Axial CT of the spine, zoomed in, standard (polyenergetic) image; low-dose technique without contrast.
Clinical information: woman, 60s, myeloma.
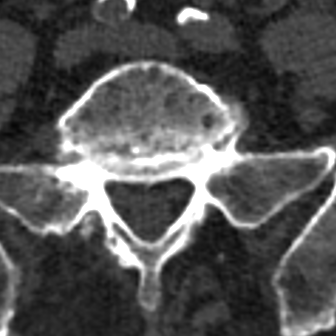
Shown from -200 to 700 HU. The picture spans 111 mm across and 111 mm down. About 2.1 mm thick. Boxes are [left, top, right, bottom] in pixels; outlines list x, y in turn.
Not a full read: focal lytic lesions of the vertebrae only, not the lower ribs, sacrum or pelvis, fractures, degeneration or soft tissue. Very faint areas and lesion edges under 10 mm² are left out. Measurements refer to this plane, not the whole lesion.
Region: lumbar spine.
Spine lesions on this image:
| Label | Size on this cut | Position |
|---|---|---|
| focal lytic lesion | 5 by 3 mm | [147, 68, 157, 80] |
| focal lytic lesion | 5 by 3 mm | [165, 93, 176, 105] |